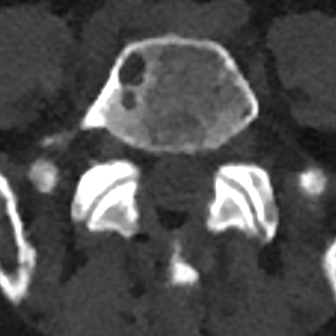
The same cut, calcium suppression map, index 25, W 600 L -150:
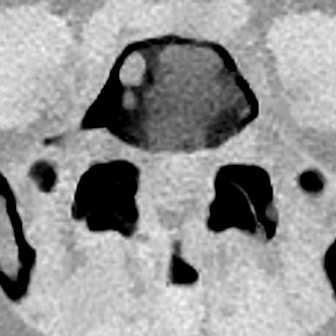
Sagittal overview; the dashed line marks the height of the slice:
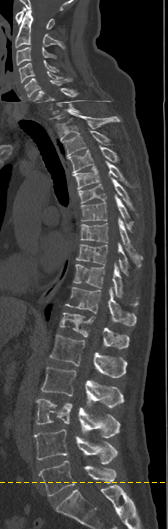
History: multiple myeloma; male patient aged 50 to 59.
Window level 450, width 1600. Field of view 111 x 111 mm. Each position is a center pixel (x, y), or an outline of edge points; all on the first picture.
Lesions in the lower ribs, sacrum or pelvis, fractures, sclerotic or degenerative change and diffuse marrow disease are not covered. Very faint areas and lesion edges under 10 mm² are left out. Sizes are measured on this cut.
Top picture: axial CT of the spine, zoomed in, 40 keV virtual monoenergetic image; low-dose, no contrast.
This is L5.
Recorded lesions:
[{"label": "lytic lesion", "size": "1.1 x 0.8 cm", "location": "center (131, 69)"},
{"label": "lytic lesion", "size": "0.6 x 0.4 cm", "location": "center (128, 100)"}]